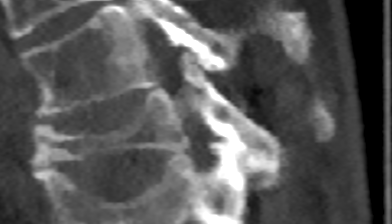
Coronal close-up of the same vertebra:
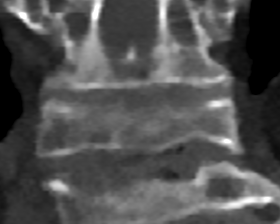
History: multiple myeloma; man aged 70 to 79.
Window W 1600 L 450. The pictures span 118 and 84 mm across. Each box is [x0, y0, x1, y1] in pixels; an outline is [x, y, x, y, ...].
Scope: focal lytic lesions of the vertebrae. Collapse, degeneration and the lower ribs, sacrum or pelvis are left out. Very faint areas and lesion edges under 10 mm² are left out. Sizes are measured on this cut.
Spine CT, one level in sagittal and coronal reformats, 40 keV virtual monoenergetic image; low-dose, no contrast.
The pictures show the thoracic and lumbar spine.
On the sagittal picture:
- Focal osteolytic lesion, partly visible, at [12, 0, 52, 18].
- Focal osteolytic lesion, 5 x 4 mm, at [55, 71, 70, 87].
- Focal osteolytic lesion, 9 x 5 mm, at [127, 126, 155, 141].
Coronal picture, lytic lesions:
- Focal osteolytic lesion, 8 x 6 mm, at [66, 13, 87, 36].
- Focal osteolytic lesion, partly visible, at [170, 0, 195, 46].
- Focal osteolytic lesion, 8 x 5 mm, at [46, 123, 64, 146].
- Focal osteolytic lesion, 8 x 5 mm, at [88, 127, 111, 142].
- Focal osteolytic lesion, 10 x 7 mm, at [206, 175, 240, 198].
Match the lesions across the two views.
Sagittal [127, 126, 155, 141] matches coronal [88, 127, 111, 142]; AP 8 mm, transverse 7 mm, craniocaudal 5 mm.